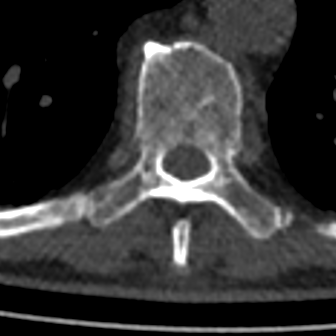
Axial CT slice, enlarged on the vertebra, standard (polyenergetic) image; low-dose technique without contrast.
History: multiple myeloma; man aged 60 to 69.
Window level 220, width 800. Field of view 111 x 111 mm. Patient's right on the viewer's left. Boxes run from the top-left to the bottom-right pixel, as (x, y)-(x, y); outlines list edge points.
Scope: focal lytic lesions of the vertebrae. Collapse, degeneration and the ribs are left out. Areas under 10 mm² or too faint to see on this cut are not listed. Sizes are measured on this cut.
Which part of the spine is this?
Thoracic spine.
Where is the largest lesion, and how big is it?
No lytic lesion is recorded on this cut.